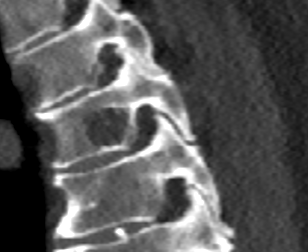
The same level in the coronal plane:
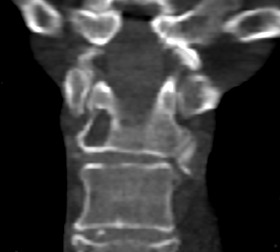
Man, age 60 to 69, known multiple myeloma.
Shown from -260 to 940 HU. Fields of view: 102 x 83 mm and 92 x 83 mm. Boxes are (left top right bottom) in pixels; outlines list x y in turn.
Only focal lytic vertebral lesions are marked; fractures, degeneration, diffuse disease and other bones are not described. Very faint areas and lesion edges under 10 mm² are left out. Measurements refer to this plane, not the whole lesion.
Two enlarged CT reformats of a vertebra, sagittal then coronal, conventional reconstruction; low-dose, no contrast.
The pictures show the thoracic spine.
The pictures are centered on T5. Neighbors in view: T3, T4, T6 and T7.
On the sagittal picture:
Focal osteolytic lesion, 1.4 x 1.2 cm, at (86 108 126 145); about 10 HU inside.
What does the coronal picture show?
1.3 x 0.7 cm focal osteolytic lesion, at (84 111 109 146); about 0 HU inside. 0.5 x 0.4 cm focal osteolytic lesion, at (90 191 102 204).
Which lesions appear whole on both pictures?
The lesion at (86 108 126 145) (sagittal) is the one at (84 111 109 146) (coronal): 13 mm front to back, 8 mm side to side, 12 mm tall.